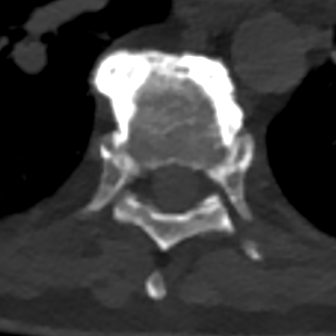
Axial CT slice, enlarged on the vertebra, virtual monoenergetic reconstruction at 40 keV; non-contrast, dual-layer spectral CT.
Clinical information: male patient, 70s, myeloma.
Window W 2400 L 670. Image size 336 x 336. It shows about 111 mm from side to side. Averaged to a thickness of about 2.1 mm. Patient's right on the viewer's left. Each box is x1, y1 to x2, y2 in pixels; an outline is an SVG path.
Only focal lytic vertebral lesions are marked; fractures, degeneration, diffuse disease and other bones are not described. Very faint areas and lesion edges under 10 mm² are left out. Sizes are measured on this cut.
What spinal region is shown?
Region: thoracic spine.
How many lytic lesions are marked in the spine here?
No focal lytic lesion is marked on this image.